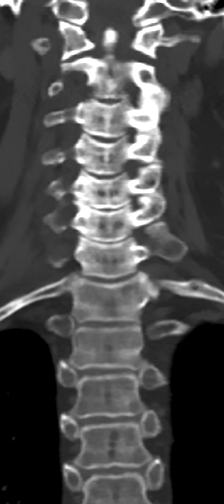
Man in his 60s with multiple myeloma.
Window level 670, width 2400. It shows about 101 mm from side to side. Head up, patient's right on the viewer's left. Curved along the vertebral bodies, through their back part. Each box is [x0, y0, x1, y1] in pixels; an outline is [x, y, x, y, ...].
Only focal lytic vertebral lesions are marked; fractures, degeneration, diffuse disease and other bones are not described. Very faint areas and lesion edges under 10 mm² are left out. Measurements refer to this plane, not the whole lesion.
Coronal reconstruction of a spine CT, monoenergetic 40 keV image; low-dose technique without contrast.
Levels shown: C1 to T5.
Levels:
C1: [32, 22, 197, 59]; C2: [48, 30, 168, 96]; C3: [44, 95, 170, 137]; C4: [42, 132, 161, 173]; C5: [47, 164, 161, 208]; C6: [44, 196, 165, 241]; C7: [52, 222, 187, 278]; T1: [72, 274, 153, 322]; T2: [70, 326, 143, 369]; T3: [71, 374, 144, 418]; T4: [74, 422, 150, 468]; T5: [81, 473, 150, 503]
Lesions:
- Lytic lesion, 11 by 4 mm, at [108, 432, 118, 456].